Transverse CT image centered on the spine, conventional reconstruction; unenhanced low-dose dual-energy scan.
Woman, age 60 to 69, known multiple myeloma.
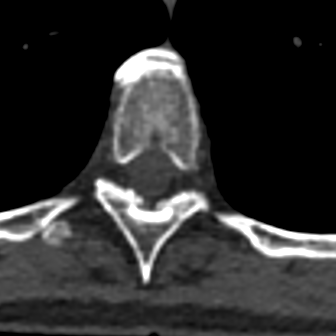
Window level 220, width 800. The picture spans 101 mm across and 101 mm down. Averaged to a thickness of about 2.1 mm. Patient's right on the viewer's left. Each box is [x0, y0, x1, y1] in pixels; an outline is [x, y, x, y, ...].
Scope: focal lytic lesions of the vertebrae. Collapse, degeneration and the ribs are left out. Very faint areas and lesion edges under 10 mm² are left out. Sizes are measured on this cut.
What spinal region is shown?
Region: thoracic spine.
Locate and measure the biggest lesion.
6 by 3 mm lytic lesion, at [120, 131, 131, 149].